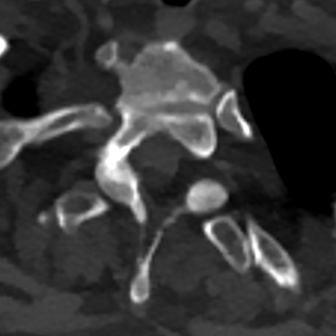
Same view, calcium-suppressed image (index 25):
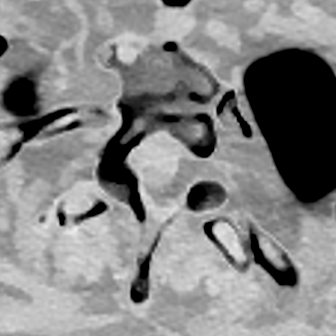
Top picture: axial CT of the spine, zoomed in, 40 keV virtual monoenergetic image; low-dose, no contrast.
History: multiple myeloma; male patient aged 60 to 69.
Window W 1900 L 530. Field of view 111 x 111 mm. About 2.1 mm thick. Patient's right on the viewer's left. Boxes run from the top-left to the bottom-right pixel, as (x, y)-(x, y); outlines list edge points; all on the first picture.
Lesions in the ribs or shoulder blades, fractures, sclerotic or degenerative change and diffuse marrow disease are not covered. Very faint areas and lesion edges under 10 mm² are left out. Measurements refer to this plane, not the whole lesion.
Thoracic spine.
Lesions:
No lytic lesion is recorded on this cut.